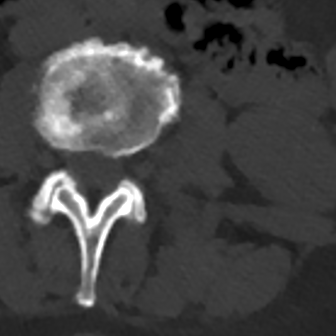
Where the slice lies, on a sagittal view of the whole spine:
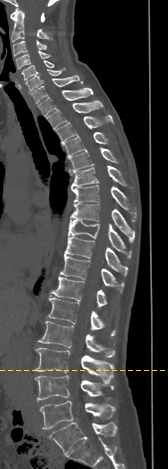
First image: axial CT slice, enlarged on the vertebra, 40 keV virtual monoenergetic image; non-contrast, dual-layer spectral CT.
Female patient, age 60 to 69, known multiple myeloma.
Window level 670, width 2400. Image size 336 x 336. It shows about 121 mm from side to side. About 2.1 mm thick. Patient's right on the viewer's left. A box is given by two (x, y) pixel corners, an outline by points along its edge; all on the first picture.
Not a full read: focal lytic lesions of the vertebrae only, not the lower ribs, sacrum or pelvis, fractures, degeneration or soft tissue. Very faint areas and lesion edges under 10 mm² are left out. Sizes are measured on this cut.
The slice cuts parts of L3 and L4.
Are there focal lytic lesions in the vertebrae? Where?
No focal lytic lesion is marked on this image.